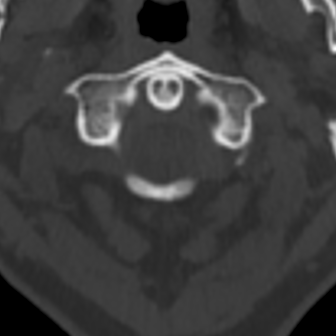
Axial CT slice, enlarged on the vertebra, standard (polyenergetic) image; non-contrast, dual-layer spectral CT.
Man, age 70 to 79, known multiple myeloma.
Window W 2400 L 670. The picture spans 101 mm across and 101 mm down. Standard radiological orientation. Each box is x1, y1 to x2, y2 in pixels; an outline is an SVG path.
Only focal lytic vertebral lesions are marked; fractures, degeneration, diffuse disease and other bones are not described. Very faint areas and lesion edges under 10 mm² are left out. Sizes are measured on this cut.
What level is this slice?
The slice cuts parts of C1 and C2.
The vertebra's cross-section is at x1=66 y1=51 x2=266 y2=200.
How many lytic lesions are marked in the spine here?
No lytic lesion was outlined on this cut.